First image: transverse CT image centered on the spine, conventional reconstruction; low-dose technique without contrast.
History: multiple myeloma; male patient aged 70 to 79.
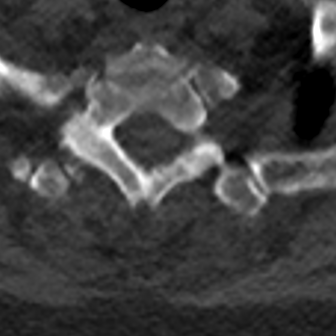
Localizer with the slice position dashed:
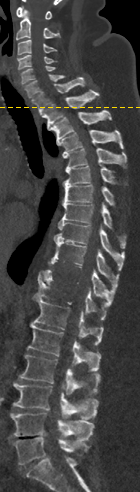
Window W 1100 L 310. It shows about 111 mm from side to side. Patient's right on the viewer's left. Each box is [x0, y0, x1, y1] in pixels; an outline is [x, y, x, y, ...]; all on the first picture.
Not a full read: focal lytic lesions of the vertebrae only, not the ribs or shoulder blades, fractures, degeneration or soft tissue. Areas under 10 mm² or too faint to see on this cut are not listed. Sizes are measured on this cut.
Levels in the slice: C7, T1 and T2.
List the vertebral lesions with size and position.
No lytic lesion is recorded on this cut.